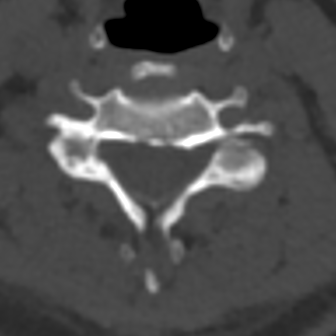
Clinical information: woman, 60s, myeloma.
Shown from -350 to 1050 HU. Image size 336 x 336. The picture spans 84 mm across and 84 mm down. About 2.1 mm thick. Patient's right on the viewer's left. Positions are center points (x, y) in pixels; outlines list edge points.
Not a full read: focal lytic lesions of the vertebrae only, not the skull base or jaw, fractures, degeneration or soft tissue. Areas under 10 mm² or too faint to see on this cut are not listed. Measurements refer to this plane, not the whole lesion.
Axial CT slice, enlarged on the vertebra, conventional reconstruction; low-dose, no contrast.
Region: cervical spine.
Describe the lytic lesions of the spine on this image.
No focal lytic lesion is marked on this image.